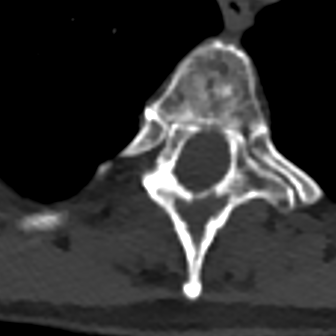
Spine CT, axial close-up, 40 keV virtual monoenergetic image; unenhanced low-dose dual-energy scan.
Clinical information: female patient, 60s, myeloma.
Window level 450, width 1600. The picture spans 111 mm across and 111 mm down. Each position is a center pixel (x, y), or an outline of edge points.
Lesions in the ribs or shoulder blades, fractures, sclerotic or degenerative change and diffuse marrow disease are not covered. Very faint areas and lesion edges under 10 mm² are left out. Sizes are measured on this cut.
Thoracic spine.
Recorded lesions:
- Focal osteolytic lesion, 8 mm, at center (173, 100).
- Focal osteolytic lesion, 9 mm, at center (217, 63).
- Focal osteolytic lesion, 7 mm, at center (245, 90).
- Focal osteolytic lesion, 17 mm, outline (210, 195) (214, 198) (224, 197) (224, 205) (204, 222) (203, 232) (200, 238) (195, 240) (189, 225) (178, 211) (178, 200) (190, 204) (198, 198).